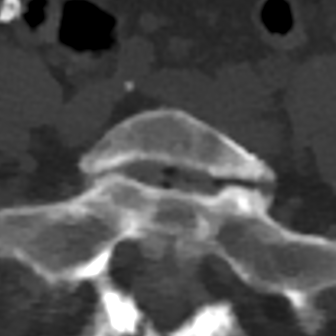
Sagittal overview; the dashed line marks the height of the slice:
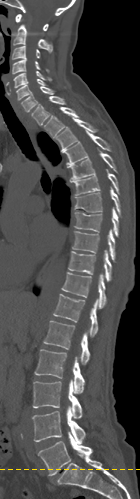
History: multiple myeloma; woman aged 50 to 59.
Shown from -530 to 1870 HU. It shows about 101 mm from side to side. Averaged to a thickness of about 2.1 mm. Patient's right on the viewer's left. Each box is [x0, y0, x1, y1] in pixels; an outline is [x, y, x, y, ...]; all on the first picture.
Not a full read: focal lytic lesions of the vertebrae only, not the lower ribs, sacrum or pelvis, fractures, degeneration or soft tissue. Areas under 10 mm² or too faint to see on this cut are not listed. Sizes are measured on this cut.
First image: axial CT slice, enlarged on the vertebra, virtual monoenergetic reconstruction at 40 keV; low-dose, no contrast.
This is L5.
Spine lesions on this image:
No lytic lesion was outlined on this cut.